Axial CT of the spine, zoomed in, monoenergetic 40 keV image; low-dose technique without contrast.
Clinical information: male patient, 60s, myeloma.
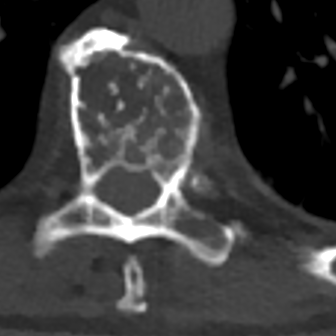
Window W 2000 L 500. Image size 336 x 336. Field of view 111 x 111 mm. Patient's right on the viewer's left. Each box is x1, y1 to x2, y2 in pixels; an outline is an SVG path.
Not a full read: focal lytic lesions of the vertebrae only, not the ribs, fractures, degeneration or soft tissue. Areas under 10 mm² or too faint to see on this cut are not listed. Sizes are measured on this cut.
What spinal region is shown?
The slice lies in the thoracic spine.
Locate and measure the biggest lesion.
- 44 x 36 mm focal lytic lesion, outline M112 51L130 61V70L138 63L158 66L179 86L186 100V123L174 130L180 141L175 157L164 159L158 150L166 129L156 127L139 147L144 162L125 158V147L137 140L148 112L145 106L123 127L98 114L103 132L95 138L115 149L98 167L93 165L87 153L92 140L78 117L87 105L75 70Z.